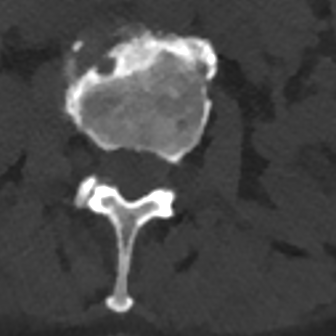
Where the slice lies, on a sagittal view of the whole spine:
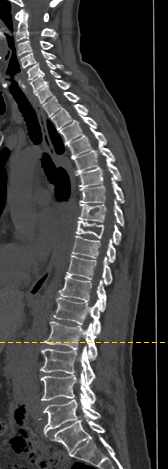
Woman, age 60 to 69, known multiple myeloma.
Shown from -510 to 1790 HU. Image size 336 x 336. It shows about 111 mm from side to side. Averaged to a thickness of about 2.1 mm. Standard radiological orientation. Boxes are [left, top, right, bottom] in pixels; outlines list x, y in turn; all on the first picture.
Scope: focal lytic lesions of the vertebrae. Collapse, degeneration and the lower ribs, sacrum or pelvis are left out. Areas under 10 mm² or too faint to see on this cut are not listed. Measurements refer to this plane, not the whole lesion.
Top picture: spine CT, axial close-up, monoenergetic 40 keV image; non-contrast, dual-layer spectral CT.
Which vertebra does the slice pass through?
The slice cuts parts of L2 and L3.
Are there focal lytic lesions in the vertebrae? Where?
No lytic lesion is recorded on this cut.